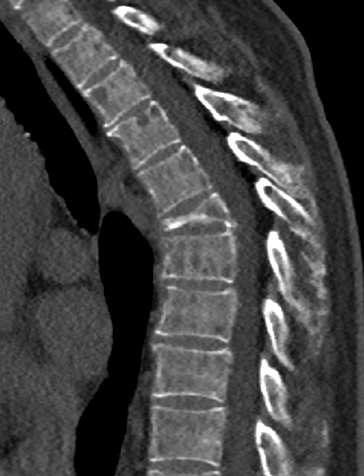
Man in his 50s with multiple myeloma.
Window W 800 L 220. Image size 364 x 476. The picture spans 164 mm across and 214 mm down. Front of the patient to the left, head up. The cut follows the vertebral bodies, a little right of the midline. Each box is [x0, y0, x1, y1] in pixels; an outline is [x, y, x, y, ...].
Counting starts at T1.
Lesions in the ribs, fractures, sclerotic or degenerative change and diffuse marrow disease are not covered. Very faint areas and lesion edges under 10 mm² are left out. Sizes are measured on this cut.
Spine CT, sagittal reformat, conventional reconstruction; low-dose technique without contrast.
The image shows T1 to T11.
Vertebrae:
T1: [25, 0, 80, 44]; T2: [53, 6, 156, 86]; T3: [83, 45, 222, 125]; T4: [107, 86, 260, 168]; T5: [138, 133, 316, 213]; T6: [164, 178, 325, 296]; T7: [161, 231, 325, 315]; T8: [155, 286, 290, 366]; T9: [153, 343, 290, 423]; T10: [148, 406, 323, 475]; T11: [148, 470, 219, 475]
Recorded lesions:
[{"label": "focal osteolytic lesion", "size": "9 by 7 mm", "location": "[92, 86, 106, 104]", "density": "attenuation near 70 HU"},
{"label": "focal osteolytic lesion", "size": "4 by 3 mm", "location": "[129, 149, 137, 155]"},
{"label": "focal osteolytic lesion", "size": "6 by 5 mm", "location": "[137, 113, 147, 125]"},
{"label": "focal osteolytic lesion", "size": "4 by 3 mm", "location": "[151, 108, 158, 115]"},
{"label": "focal osteolytic lesion", "size": "8 by 5 mm", "location": "[207, 206, 223, 217]"},
{"label": "focal osteolytic lesion", "size": "4 by 3 mm", "location": "[176, 261, 182, 268]"},
{"label": "focal osteolytic lesion", "size": "10 by 4 mm", "location": "[191, 246, 199, 267]"},
{"label": "focal osteolytic lesion", "size": "5 by 3 mm", "location": "[161, 287, 167, 298]"}]